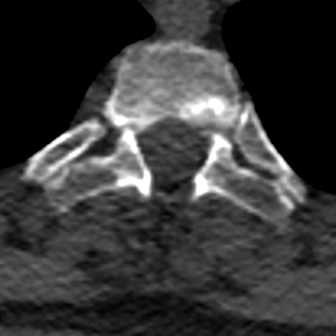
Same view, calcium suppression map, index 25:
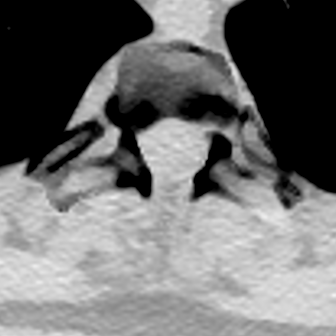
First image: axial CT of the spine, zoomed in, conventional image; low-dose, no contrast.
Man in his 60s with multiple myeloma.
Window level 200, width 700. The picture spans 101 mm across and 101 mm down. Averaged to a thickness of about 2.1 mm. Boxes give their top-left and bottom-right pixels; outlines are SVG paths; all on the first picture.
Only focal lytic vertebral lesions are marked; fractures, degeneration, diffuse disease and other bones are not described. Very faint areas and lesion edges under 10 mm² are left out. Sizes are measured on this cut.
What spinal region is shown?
Region: thoracic spine.
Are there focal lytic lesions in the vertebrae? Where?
No lytic lesion was outlined on this cut.